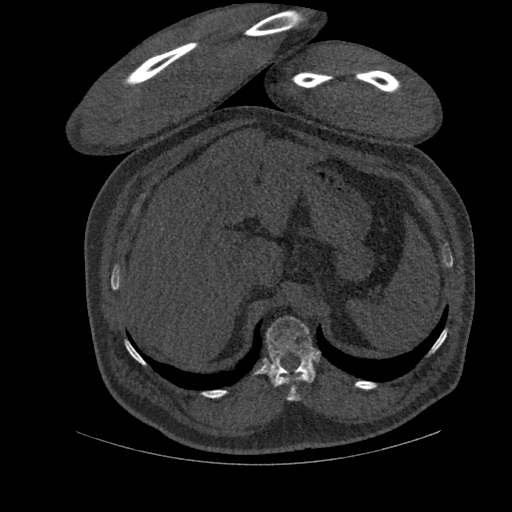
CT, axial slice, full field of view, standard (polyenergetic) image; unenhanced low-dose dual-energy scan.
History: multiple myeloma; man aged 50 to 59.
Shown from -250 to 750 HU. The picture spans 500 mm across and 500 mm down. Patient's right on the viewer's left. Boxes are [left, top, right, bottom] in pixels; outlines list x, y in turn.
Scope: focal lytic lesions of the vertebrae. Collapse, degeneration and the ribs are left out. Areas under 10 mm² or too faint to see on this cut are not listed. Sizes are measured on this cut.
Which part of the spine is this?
Thoracic spine.
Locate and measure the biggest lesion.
Lytic lesion, 19 x 8 mm, at [274, 322, 284, 340].
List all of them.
Lytic lesion, 19 x 8 mm, at [274, 322, 284, 340].
Lytic lesion, 8 x 5 mm, at [295, 337, 300, 344].